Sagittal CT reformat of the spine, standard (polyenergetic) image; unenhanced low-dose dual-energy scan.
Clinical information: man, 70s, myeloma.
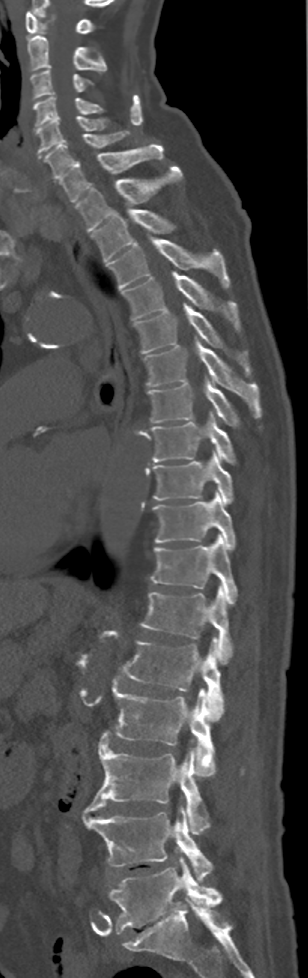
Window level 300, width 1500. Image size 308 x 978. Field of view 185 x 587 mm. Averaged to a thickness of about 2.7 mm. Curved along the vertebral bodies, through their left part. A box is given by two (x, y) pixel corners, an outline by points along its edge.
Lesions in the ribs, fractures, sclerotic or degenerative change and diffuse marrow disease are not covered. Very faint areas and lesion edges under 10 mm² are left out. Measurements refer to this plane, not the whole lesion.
Vertebrae in view: C1 to L5.
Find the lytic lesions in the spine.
6 mm focal osteolytic lesion, at (44, 131)-(50, 140). 8 mm focal osteolytic lesion, at (140, 295)-(150, 306). 11 mm focal osteolytic lesion, at (145, 322)-(159, 335).
Summary: three focal osteolytic lesions. The largest measures 11 mm.